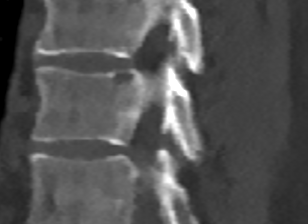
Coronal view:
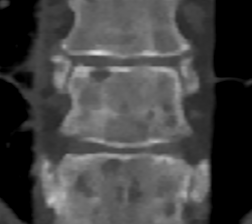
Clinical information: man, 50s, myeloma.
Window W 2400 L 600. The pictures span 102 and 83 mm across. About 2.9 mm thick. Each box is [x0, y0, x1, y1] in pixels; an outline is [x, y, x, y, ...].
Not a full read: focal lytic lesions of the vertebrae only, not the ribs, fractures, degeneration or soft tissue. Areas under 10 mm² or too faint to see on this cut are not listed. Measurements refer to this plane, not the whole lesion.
Spine CT, one level in sagittal and coronal reformats, 40 keV virtual monoenergetic image; low-dose technique without contrast.
Thoracic spine.
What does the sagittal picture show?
Partly visible focal osteolytic lesion, at [77, 0, 91, 13]. Focal osteolytic lesion, 7 by 4 mm, at [113, 71, 132, 84]. Focal osteolytic lesion, 12 by 4 mm, outline [49, 176, 52, 177, 55, 187, 52, 194, 55, 211, 52, 213, 49, 213, 42, 203, 45, 198, 45, 180].
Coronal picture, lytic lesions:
Focal osteolytic lesion, 6 by 4 mm, at [90, 69, 109, 81]. Focal osteolytic lesion, 7 by 4 mm, at [75, 176, 90, 193].
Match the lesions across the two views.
Sagittal [113, 71, 132, 84] matches coronal [90, 69, 109, 81]; AP 6 mm, transverse 6 mm, craniocaudal 4 mm.